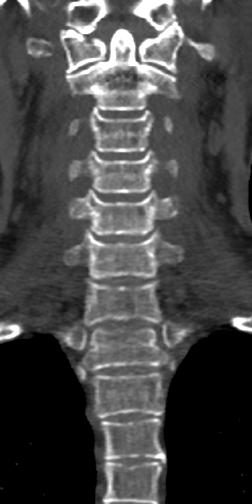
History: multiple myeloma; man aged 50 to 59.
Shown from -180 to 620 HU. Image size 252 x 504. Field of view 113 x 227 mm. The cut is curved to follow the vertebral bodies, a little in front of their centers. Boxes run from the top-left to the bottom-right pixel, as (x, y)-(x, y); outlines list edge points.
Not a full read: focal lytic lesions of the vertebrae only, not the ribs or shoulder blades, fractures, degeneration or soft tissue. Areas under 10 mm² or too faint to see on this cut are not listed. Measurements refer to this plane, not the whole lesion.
Coronal CT reformat of the spine, conventional image; low-dose, no contrast.
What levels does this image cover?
Levels shown: C1 to T4.
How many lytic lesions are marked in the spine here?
Five focal osteolytic lesions.
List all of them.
- Focal osteolytic lesion, 4 by 3 mm, at (75, 82)-(82, 90).
- Focal osteolytic lesion, 16 by 9 mm, at (105, 68)-(140, 88).
- Focal osteolytic lesion, 5 by 4 mm, at (137, 206)-(147, 214).
- Focal osteolytic lesion, 4 by 4 mm, at (147, 382)-(155, 390).
- Focal osteolytic lesion, 8 by 3 mm, at (113, 472)-(119, 488).